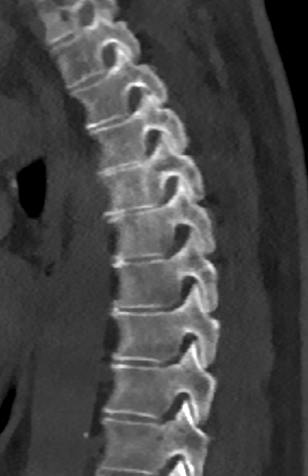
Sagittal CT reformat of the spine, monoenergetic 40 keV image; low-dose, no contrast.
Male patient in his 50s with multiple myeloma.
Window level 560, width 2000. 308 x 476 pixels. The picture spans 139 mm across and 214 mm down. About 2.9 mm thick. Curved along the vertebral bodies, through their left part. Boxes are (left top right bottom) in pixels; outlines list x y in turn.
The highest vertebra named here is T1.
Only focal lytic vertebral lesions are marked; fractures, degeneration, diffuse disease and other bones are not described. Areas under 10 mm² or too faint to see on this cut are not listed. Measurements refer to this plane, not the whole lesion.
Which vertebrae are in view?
Levels shown: T1 to T11.
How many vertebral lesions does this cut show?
One focal osteolytic lesion.
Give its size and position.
Focal osteolytic lesion, partly visible, at (53 0 67 5).